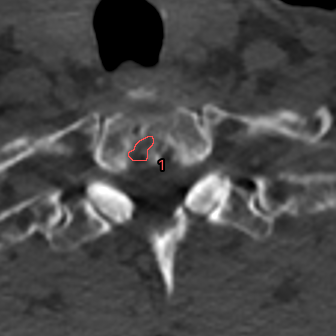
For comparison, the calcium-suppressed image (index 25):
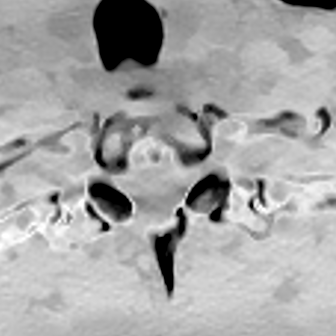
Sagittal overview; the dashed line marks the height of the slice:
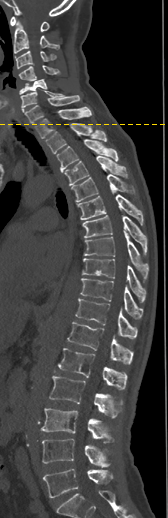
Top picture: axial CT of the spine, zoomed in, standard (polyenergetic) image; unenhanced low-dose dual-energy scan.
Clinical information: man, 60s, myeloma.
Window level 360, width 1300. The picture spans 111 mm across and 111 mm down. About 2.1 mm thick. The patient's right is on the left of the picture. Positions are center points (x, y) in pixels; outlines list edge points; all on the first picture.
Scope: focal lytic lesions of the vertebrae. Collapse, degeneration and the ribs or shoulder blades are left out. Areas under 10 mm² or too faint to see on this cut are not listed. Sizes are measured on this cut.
Levels in the slice: T1 and T2.
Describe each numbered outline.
1. Osteolytic lesion, 10 x 5 mm, outline (148, 137) (151, 137) (152, 142) (146, 149) (145, 159) (133, 159) (129, 153) (140, 141).